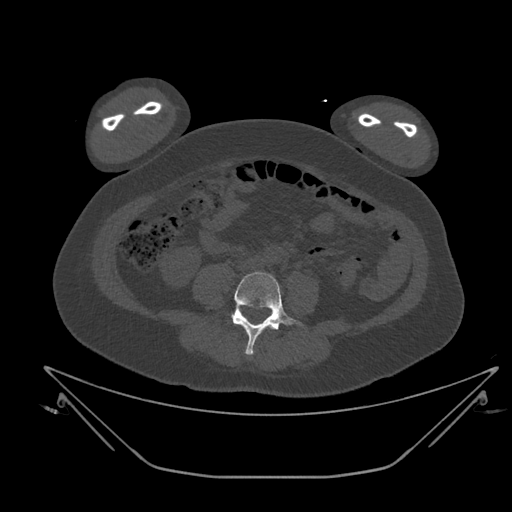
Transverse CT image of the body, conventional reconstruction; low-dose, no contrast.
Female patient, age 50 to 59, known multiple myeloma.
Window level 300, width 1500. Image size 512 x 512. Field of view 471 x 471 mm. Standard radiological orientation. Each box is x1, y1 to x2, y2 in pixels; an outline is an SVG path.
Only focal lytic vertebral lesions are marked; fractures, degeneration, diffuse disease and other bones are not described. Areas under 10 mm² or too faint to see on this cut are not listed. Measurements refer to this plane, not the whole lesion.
Region: lumbar spine.
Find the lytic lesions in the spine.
No lytic lesion is recorded on this cut.